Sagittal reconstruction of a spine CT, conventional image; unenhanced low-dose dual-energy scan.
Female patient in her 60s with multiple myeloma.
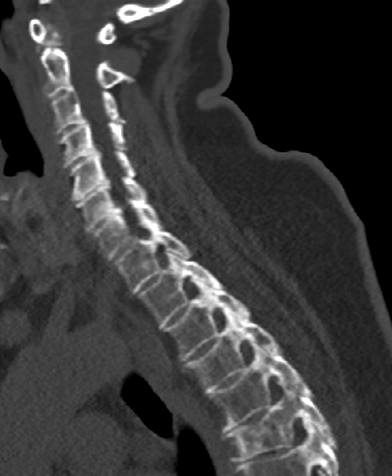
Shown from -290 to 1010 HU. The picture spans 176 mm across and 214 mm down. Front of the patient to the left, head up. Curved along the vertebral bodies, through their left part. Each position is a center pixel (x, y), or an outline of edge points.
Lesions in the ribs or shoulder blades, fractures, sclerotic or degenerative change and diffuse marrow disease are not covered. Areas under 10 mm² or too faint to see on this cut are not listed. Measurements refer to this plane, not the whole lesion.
Levels shown: C1 to T7.
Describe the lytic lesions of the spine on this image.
5 x 2 mm focal osteolytic lesion, at center (74, 139). 13 x 6 mm focal osteolytic lesion, at center (159, 302). 12 x 9 mm focal osteolytic lesion, at center (192, 331). Focal osteolytic lesion, 12 x 8 mm, at center (215, 367). 10 x 7 mm focal osteolytic lesion, at center (270, 434). Focal osteolytic lesion, partly visible, at center (283, 469).
Summary: six focal osteolytic lesions.